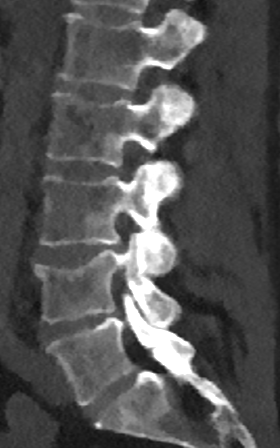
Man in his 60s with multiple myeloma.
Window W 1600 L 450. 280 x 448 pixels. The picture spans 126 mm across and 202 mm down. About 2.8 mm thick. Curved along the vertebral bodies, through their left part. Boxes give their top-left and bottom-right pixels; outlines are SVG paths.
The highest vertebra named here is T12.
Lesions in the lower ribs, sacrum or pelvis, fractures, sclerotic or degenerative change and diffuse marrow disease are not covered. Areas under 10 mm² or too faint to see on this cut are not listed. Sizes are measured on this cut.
Sagittal reconstruction of a spine CT, virtual monoenergetic reconstruction at 40 keV; unenhanced low-dose dual-energy scan.
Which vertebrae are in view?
Vertebrae in view: T12 to L5.
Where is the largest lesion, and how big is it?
Focal lytic lesion, 11 x 5 mm, seen as 3 separate areas, of which the first was measured, x1=70 y1=117 x2=93 y2=128, x1=64 y1=104 x2=76 y2=115 and x1=75 y1=135 x2=90 y2=142.
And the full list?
Focal lytic lesion, 6 x 5 mm, at x1=77 y1=31 x2=88 y2=42.
Focal lytic lesion, 11 x 5 mm, seen as 3 separate areas, of which the first was measured, x1=70 y1=117 x2=93 y2=128, x1=64 y1=104 x2=76 y2=115 and x1=75 y1=135 x2=90 y2=142.